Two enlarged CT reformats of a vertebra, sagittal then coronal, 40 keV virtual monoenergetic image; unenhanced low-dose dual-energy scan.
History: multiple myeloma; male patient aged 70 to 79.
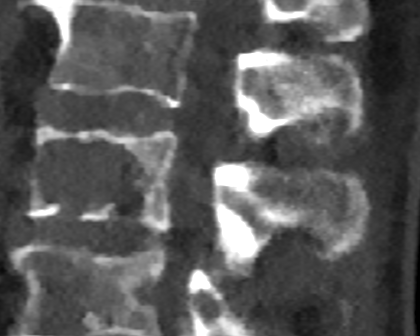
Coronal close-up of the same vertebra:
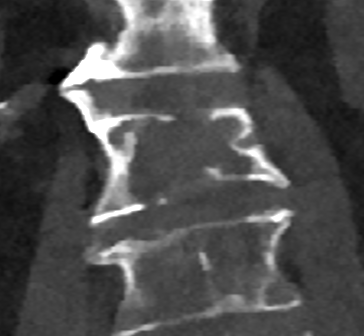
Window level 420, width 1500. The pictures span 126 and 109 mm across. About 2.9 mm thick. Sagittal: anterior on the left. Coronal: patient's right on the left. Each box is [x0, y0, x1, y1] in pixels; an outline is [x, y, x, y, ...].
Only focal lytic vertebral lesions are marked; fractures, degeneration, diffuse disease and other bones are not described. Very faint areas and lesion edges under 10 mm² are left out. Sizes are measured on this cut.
Region: thoracic and lumbar spine.
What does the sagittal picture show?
- 6 x 4 mm lytic lesion, at [176, 28, 188, 45].
- 7 x 5 mm lytic lesion, at [333, 114, 348, 136].
- 36 x 23 mm lytic lesion, outline [69, 138, 104, 140, 123, 146, 133, 156, 131, 172, 143, 171, 134, 181, 134, 188, 143, 193, 136, 218, 119, 216, 113, 203, 90, 203, 76, 212, 65, 199, 44, 200, 37, 177, 37, 165, 46, 154, 44, 144].
- Partly shown lytic lesion, at [38, 276, 91, 335].
- 7 x 6 mm lytic lesion, at [135, 282, 153, 305].
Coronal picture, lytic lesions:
10 x 5 mm lytic lesion, outline [128, 120, 133, 122, 132, 126, 120, 135, 122, 142, 109, 143, 109, 133].
38 x 24 mm lytic lesion, outline [180, 116, 204, 124, 231, 119, 234, 128, 228, 147, 247, 159, 250, 171, 226, 173, 216, 164, 206, 165, 192, 181, 173, 186, 168, 193, 158, 192, 149, 203, 141, 201, 130, 192, 138, 131, 151, 119, 169, 122].
24 x 19 mm lytic lesion, in 2 parts (size of the first), outline [144, 257, 156, 257, 161, 264, 175, 265, 181, 272, 190, 265, 201, 265, 207, 275, 205, 298, 209, 304, 202, 311, 175, 318, 152, 319, 151, 307, 157, 298, 148, 285, 138, 281] and [206, 224, 260, 291].
7 x 6 mm lytic lesion, at [266, 283, 289, 303].
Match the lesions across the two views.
The lesion at [37, 138, 143, 218] (sagittal) is the one at [130, 116, 250, 203] (coronal): 32 mm front to back, 36 mm side to side, 26 mm tall.